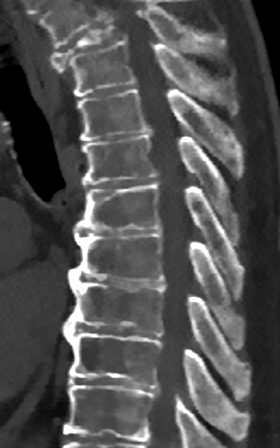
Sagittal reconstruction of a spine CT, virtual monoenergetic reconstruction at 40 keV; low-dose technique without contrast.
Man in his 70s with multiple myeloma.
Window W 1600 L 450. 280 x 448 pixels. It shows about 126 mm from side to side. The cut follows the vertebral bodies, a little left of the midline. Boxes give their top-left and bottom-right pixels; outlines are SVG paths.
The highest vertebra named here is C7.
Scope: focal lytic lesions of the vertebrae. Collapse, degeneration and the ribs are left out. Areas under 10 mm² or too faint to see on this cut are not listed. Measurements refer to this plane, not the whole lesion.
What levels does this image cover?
Vertebrae in view: C7 to T11.
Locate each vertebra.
C7: x1=22 y1=0 x2=45 y2=13; T1: x1=40 y1=0 x2=184 y2=46; T2: x1=51 y1=3 x2=223 y2=70; T3: x1=70 y1=40 x2=236 y2=113; T4: x1=77 y1=89 x2=241 y2=176; T5: x1=83 y1=135 x2=238 y2=244; T6: x1=75 y1=184 x2=243 y2=296; T7: x1=68 y1=231 x2=243 y2=348; T8: x1=64 y1=276 x2=249 y2=398; T9: x1=64 y1=326 x2=249 y2=439; T10: x1=64 y1=381 x2=219 y2=447; T11: x1=64 y1=443 x2=145 y2=447
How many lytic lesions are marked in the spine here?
Two osteolytic lesions.
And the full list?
Osteolytic lesion, 13 mm, seen as 2 separate areas, of which the first was measured, x1=90 y1=288 x2=104 y2=315 and x1=120 y1=297 x2=128 y2=312.
Osteolytic lesion, 14 mm, at x1=81 y1=338 x2=99 y2=364.